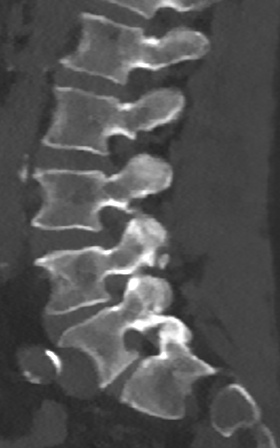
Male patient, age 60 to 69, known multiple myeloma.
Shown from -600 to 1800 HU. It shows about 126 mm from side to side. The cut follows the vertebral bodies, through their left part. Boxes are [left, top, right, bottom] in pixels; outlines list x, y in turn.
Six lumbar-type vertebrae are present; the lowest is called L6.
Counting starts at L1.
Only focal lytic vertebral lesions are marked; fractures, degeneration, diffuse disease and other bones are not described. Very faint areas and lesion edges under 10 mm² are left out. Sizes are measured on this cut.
Sagittal reconstruction of a spine CT, 40 keV virtual monoenergetic image; non-contrast, dual-layer spectral CT.
Vertebrae in view: L1 to L6.
Levels:
L1: [107, 0, 214, 17]; L2: [61, 13, 207, 83]; L3: [43, 87, 184, 154]; L4: [33, 154, 171, 239]; L5: [35, 219, 171, 313]; L6: [73, 277, 188, 386]
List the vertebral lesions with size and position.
Focal osteolytic lesion, 0.5 x 0.4 cm, at [109, 31, 118, 39].
Summary: one focal osteolytic lesion.